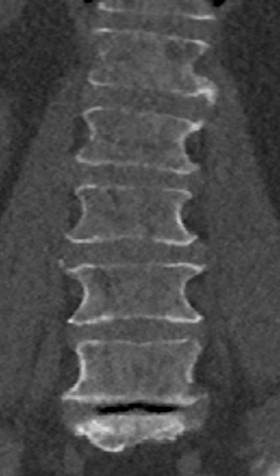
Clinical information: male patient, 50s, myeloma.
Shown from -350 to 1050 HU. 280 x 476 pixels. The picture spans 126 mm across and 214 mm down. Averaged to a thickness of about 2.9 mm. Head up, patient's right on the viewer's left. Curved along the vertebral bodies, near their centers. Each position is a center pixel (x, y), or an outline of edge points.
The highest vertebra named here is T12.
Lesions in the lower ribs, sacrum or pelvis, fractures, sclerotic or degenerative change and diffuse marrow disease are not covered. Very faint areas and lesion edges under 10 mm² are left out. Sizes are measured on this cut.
Coronal CT reformat of the spine, conventional reconstruction; unenhanced low-dose dual-energy scan.
Vertebrae in view: T12 to L5.
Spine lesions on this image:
Partly shown lytic lesion, at center (129, 3). Lytic lesion, 6 by 3 mm, at center (122, 57). 10 by 6 mm lytic lesion, at center (172, 50). Lytic lesion, 6 by 4 mm, at center (145, 148). Lytic lesion, 18 by 13 mm, outline (89, 189) (97, 189) (104, 194) (108, 190) (113, 190) (115, 192) (119, 201) (117, 204) (112, 202) (109, 205) (109, 209) (113, 212) (112, 216) (106, 218) (98, 213) (92, 212) (90, 209) (91, 205) (82, 194) (83, 190). Lytic lesion, 10 by 8 mm, at center (109, 286). 7 by 4 mm lytic lesion, at center (166, 360).
In all, seven lytic lesions on this image.